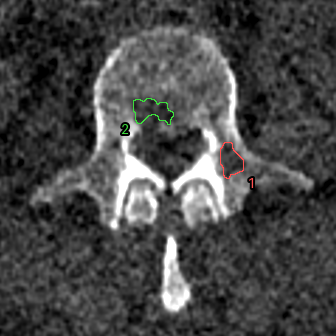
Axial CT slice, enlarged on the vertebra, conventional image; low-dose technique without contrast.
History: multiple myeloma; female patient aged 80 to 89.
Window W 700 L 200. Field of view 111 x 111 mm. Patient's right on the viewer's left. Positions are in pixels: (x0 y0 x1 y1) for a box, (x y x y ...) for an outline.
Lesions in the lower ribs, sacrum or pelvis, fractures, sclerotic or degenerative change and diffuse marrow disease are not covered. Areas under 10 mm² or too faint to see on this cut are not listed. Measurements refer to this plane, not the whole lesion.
Lumbar spine.
The slice cuts parts of L2 and L3.
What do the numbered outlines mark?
1. 11 by 7 mm focal lytic lesion, at (221 143 242 177); about 0 HU inside.
2. 14 by 8 mm focal lytic lesion, at (134 99 172 123); about 0 HU inside.